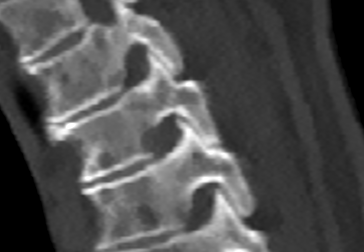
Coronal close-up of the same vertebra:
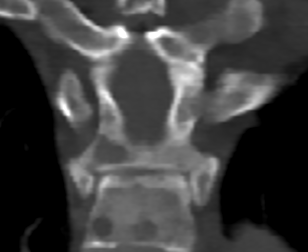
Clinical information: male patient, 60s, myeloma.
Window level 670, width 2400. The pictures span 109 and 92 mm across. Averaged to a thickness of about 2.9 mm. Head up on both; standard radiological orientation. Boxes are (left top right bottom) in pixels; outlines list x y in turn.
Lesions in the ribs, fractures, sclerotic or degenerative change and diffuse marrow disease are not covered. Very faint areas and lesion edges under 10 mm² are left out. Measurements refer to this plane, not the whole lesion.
Two enlarged CT reformats of a vertebra, sagittal then coronal, 40 keV virtual monoenergetic image; non-contrast, dual-layer spectral CT.
The pictures show the thoracic spine.
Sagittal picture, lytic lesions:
10 x 8 mm focal osteolytic lesion, at (33 9 64 36). Focal osteolytic lesion, 4 x 4 mm, at (101 153 113 167). Focal osteolytic lesion, 9 x 6 mm, at (141 127 167 152). 9 x 4 mm focal osteolytic lesion, at (137 201 156 225).
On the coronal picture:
10 x 8 mm focal osteolytic lesion, at (94 136 127 163). Focal osteolytic lesion, 9 x 6 mm, at (90 212 111 240). Focal osteolytic lesion, 7 x 6 mm, at (133 220 155 241).
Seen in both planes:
The lesion at (141 127 167 152) (sagittal) is the one at (94 136 127 163) (coronal): 8 mm front to back, 10 mm side to side, 8 mm tall.
The lesion at (137 201 156 225) (sagittal) is the one at (90 212 111 240) (coronal): 6 mm front to back, 6 mm side to side, 8 mm tall.